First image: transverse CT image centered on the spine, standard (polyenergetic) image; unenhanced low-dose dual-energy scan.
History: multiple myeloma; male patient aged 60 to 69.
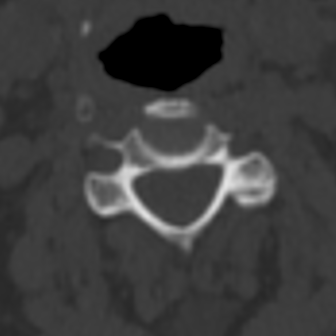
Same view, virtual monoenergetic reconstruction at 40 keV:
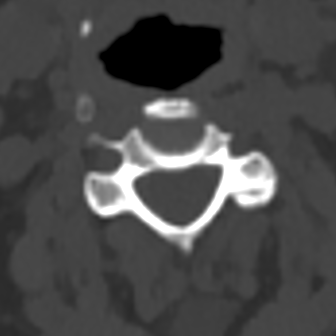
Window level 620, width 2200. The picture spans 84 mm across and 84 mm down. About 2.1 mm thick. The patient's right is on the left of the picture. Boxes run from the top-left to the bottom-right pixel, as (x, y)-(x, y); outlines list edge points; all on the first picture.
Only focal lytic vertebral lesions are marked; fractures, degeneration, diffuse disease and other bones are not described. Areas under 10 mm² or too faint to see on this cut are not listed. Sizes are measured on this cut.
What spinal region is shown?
The slice lies in the cervical spine.
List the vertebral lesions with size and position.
No focal lytic lesion is marked on this image.